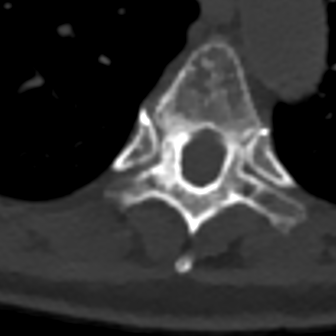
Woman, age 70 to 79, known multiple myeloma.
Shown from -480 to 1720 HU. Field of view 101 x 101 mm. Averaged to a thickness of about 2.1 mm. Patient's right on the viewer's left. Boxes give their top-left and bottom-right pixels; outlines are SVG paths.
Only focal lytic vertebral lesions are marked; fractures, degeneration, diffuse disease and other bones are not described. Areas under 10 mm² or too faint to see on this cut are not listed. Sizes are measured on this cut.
Axial CT slice, enlarged on the vertebra, virtual monoenergetic reconstruction at 40 keV; low-dose, no contrast.
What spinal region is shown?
Region: thoracic spine.
Levels in the slice: T4 and T5.
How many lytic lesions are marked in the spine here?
One lytic lesion.
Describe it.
Lytic lesion, 18 x 7 mm, seen as 2 separate areas, of which the first was measured, outline M215 47L224 49L227 58L236 68L239 101L232 104L227 96L236 92L237 88H228L221 84L224 72L216 69V60L206 56Z and outline M199 56L201 65L210 72V77L204 81L207 89L205 92H200L189 85L197 69L192 62Z.